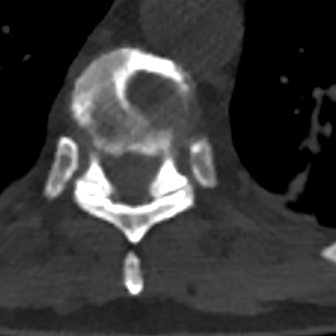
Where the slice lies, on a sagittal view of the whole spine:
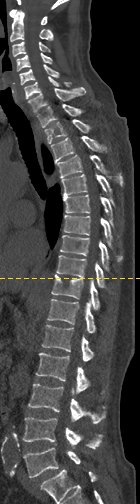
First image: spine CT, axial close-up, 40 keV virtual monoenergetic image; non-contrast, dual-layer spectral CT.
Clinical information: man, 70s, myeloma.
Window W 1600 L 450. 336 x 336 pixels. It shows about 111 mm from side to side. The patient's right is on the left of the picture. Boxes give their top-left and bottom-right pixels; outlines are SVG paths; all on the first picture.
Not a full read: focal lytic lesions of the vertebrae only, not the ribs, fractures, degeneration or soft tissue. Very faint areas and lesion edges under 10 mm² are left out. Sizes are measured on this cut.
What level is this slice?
Levels in the slice: T8, T9 and T10.
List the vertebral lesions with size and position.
No focal lytic lesion is marked on this image.